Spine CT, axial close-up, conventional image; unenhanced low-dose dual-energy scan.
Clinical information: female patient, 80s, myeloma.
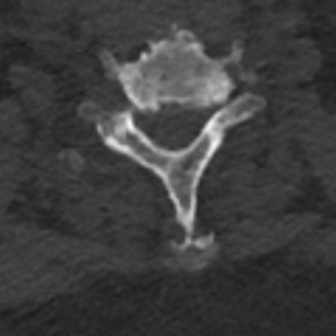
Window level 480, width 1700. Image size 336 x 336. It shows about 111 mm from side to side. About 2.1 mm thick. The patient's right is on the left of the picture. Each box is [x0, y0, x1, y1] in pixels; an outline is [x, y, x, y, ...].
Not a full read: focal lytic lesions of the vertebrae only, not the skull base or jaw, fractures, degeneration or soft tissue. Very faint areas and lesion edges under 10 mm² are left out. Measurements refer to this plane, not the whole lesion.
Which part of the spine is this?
The slice lies in the cervical spine.
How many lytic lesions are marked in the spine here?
No focal lytic lesion is marked on this image.